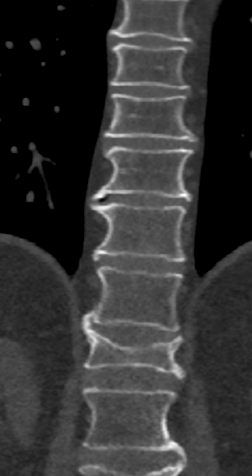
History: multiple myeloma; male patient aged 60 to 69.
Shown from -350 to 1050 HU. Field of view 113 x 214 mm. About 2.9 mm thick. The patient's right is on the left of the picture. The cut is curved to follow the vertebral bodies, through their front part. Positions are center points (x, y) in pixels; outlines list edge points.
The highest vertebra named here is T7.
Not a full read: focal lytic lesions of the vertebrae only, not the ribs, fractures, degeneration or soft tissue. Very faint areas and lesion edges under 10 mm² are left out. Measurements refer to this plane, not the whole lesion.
Coronal CT reformat of the spine, standard (polyenergetic) image; non-contrast, dual-layer spectral CT.
Levels shown: T7 to L3.
Lesions:
Osteolytic lesion, 6 x 5 mm, seen as 2 separate areas, of which the first was measured, center (140, 179) and center (160, 178).